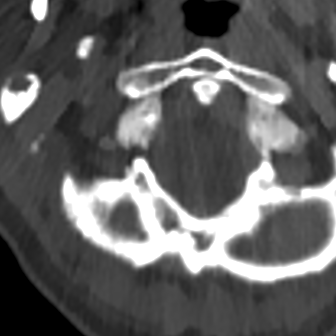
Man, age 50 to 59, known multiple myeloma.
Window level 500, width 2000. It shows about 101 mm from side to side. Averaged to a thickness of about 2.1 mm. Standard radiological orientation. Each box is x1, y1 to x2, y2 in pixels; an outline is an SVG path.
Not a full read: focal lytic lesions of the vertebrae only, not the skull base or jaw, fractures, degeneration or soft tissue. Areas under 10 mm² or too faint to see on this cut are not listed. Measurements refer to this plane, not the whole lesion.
Spine CT, axial close-up, 40 keV virtual monoenergetic image; non-contrast, dual-layer spectral CT.
The slice cuts parts of C1 and C2.
C1 lies at x1=116 y1=49 x2=299 y2=149.
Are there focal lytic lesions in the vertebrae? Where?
No focal lytic lesion is marked on this image.